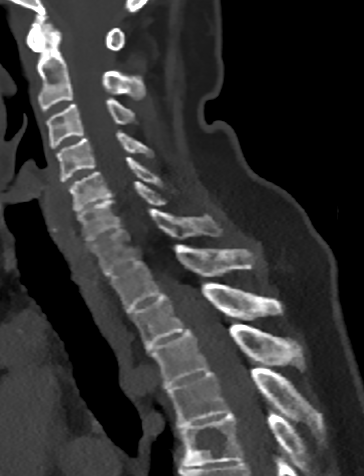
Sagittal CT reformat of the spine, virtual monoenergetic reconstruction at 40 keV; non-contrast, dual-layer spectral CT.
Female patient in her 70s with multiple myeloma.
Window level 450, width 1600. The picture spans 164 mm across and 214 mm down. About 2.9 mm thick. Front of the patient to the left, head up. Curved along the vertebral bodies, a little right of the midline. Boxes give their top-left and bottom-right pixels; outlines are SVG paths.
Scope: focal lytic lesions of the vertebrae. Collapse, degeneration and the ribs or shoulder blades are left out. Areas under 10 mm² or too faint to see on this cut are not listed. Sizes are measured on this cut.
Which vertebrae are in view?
The image shows C1 to T6.
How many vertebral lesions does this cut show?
Three focal lytic lesions.
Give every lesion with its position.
- 7 x 4 mm focal lytic lesion, at x1=45 y1=70 x2=55 y2=83.
- 4 x 3 mm focal lytic lesion, at x1=84 y1=213 x2=93 y2=219.
- 16 x 12 mm focal lytic lesion, outline M213 427L219 430L226 438L222 456L218 458H213L211 449L198 448L195 440L197 433L200 430Z.